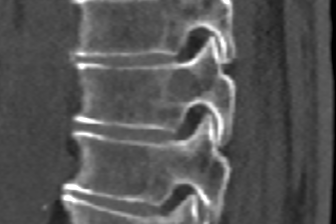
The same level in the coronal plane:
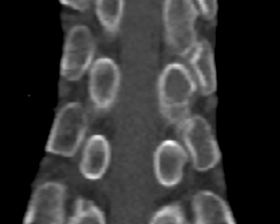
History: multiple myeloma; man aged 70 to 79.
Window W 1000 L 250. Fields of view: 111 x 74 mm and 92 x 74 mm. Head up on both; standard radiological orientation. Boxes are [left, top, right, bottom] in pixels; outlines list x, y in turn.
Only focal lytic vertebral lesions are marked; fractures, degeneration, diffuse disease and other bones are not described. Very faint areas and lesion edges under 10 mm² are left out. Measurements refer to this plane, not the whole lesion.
Sagittal and coronal CT close-ups of one vertebra, conventional image; non-contrast, dual-layer spectral CT.
Thoracic spine.
The pictures are centered on T8. Neighbors in view: T7, T9 and T10.
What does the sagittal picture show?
Osteolytic lesion, 9 by 8 mm, at [170, 71, 197, 96]; attenuation near 60 HU.
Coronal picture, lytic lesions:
Osteolytic lesion, 8 by 5 mm, at [168, 72, 184, 97].
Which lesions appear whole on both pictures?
The lesion at [170, 71, 197, 96] (sagittal) is the one at [168, 72, 184, 97] (coronal): 9 mm front to back, 5 mm side to side, 8 mm tall.